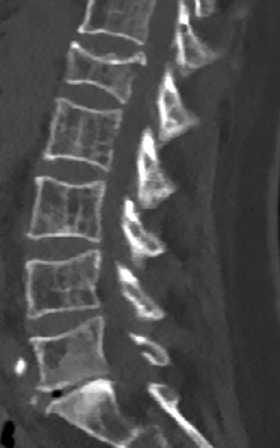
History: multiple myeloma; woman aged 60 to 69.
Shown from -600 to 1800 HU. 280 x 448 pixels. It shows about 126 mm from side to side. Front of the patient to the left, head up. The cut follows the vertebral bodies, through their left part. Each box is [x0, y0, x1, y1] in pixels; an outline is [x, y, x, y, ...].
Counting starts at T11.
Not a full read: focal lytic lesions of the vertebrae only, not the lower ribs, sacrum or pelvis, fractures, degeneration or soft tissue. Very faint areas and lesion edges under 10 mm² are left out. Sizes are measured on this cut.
Sagittal CT reformat of the spine, monoenergetic 40 keV image; low-dose technique without contrast.
The image shows T11 to L5.
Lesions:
Partly shown lytic lesion, in 2 parts, [89, 0, 109, 27] and [109, 17, 121, 25]. Lytic lesion, 8 x 6 mm, at [76, 60, 90, 74]. Lytic lesion, 16 x 5 mm, in 3 parts (size of the first), [83, 120, 95, 155], [64, 108, 79, 127] and [98, 145, 108, 163]. Lytic lesion, 23 x 16 mm, in 3 parts (size of the first), [41, 181, 77, 225], [82, 198, 93, 216] and [35, 220, 45, 233]. Lytic lesion, 20 x 14 mm, in 2 parts (size of the first), [33, 266, 64, 309] and [82, 291, 93, 304]. 15 x 9 mm lytic lesion, at [44, 340, 66, 368].
In all, six lytic lesions on this image.